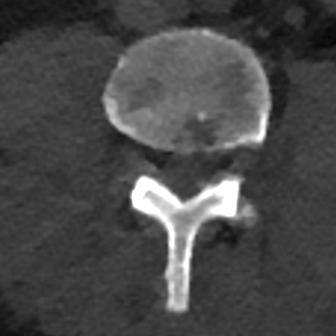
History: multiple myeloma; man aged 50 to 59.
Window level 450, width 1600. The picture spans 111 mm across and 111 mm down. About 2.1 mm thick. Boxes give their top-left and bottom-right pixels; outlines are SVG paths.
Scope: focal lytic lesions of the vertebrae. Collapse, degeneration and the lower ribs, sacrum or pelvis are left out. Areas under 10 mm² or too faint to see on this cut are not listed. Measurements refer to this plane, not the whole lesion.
Axial CT slice, enlarged on the vertebra, virtual monoenergetic reconstruction at 40 keV; unenhanced low-dose dual-energy scan.
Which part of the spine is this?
Region: lumbar spine.
Vertebra: x1=103 y1=27 x2=271 y2=310.
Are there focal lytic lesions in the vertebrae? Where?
11 x 8 mm lytic lesion, at x1=184 y1=119 x2=216 y2=145.